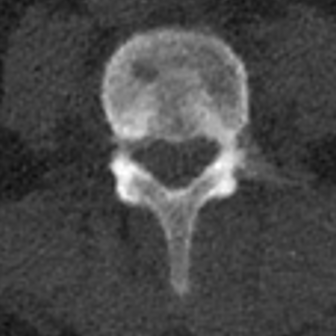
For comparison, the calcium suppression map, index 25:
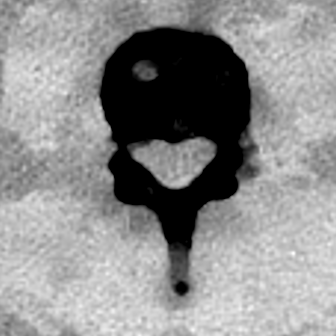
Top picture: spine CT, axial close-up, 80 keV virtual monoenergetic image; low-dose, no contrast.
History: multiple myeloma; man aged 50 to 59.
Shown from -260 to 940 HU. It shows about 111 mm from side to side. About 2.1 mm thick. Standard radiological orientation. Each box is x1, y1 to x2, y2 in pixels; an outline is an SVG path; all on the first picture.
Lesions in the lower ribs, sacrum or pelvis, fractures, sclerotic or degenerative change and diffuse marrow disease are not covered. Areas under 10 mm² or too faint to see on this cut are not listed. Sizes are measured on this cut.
The slice lies in the lumbar spine.
Vertebra: x1=100 y1=30 x2=278 y2=294.
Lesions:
| Finding | Size | Location |
|---|---|---|
| lytic lesion | 0.9 x 0.5 cm | x1=133 y1=62 x2=158 y2=79 |